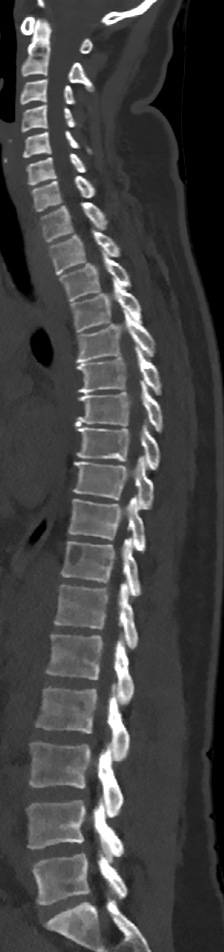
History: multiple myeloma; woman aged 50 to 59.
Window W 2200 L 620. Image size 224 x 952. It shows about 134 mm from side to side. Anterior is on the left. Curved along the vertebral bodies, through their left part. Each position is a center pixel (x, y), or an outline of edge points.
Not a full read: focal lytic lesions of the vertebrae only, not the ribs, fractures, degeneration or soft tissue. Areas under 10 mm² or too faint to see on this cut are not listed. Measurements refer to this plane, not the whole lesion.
Spine CT, sagittal reformat, virtual monoenergetic reconstruction at 40 keV; non-contrast, dual-layer spectral CT.
Vertebrae in view: C1 to L5.
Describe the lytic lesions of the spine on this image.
Focal lytic lesion, 5 x 3 mm, at center (112, 376). Focal lytic lesion, 12 x 7 mm, at center (75, 555). Focal lytic lesion, 5 x 4 mm, at center (69, 887).
In all, three focal lytic lesions on this image. Largest: 12 x 7 mm.